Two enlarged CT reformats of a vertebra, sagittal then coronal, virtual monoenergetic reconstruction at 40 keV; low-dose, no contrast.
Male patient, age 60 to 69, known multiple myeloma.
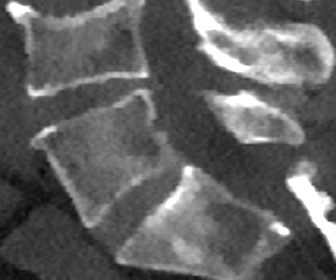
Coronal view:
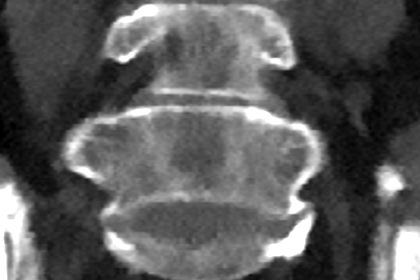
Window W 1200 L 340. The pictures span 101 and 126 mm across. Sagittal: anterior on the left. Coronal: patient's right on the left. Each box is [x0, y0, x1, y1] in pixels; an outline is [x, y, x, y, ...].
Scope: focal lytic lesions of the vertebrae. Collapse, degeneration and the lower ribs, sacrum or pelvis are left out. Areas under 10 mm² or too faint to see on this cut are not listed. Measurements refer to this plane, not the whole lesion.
Region: lumbar spine.
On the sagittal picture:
- 1.6 x 1.2 cm lytic lesion, outline [117, 22, 123, 22, 122, 25, 131, 31, 134, 52, 129, 60, 130, 68, 94, 68, 94, 63, 88, 55, 105, 52, 113, 37, 110, 31].
- 1.4 x 0.9 cm lytic lesion, outline [139, 120, 144, 122, 159, 147, 159, 156, 154, 163, 148, 161, 147, 149, 143, 149, 138, 155, 129, 152, 131, 138, 121, 136, 126, 131, 127, 124].
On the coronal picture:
- 1.7 x 1.3 cm lytic lesion, outline [181, 136, 222, 137, 221, 140, 225, 143, 222, 155, 225, 158, 221, 163, 212, 163, 209, 166, 214, 169, 209, 174, 209, 179, 197, 176, 196, 162, 192, 164, 191, 171, 181, 171, 178, 169, 179, 163, 171, 160, 173, 146].
- 0.9 x 0.5 cm lytic lesion, outline [296, 160, 304, 161, 304, 166, 296, 177, 285, 177, 276, 172, 279, 165, 290, 164].
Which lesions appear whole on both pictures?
Sagittal [121, 120, 159, 163] matches coronal [171, 136, 225, 179]; AP 12 mm, transverse 16 mm, craniocaudal 13 mm.